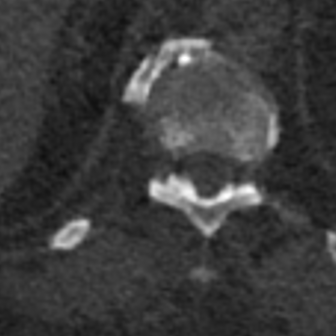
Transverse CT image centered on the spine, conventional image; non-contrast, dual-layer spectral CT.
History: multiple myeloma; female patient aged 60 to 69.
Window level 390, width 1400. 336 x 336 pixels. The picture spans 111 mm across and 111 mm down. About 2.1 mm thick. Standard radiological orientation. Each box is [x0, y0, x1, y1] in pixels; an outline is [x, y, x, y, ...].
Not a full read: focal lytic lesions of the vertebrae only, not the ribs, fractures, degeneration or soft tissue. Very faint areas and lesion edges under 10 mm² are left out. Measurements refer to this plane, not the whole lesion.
Region: thoracic spine.
Levels in the slice: T11 and T12.
Lesions:
No lytic lesion was outlined on this cut.